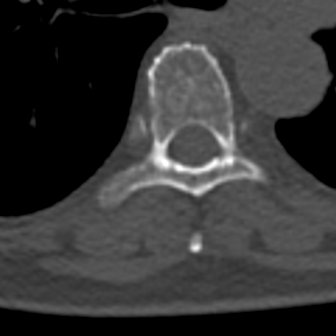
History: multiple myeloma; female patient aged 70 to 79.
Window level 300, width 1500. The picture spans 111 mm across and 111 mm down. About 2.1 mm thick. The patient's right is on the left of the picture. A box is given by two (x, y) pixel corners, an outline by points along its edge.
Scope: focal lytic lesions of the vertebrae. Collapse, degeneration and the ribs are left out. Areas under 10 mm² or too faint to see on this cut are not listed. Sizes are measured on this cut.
Axial CT slice, enlarged on the vertebra, conventional reconstruction; low-dose, no contrast.
Region: thoracic spine.
The vertebra's cross-section is at (101, 43)-(263, 204).
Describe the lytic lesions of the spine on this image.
Lytic lesion, 18 by 9 mm, outline (188, 51) (203, 57) (207, 64) (206, 68) (197, 74) (186, 74) (184, 69) (178, 66) (173, 74) (173, 83) (168, 84) (163, 92) (157, 87) (157, 79) (154, 75) (157, 68) (175, 56) (178, 56) (180, 60) (183, 53).
In all, one lytic lesion on this image.